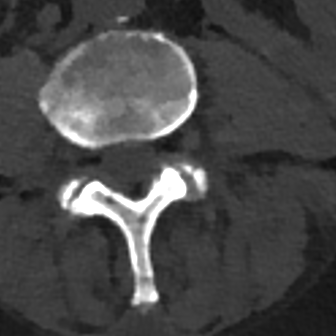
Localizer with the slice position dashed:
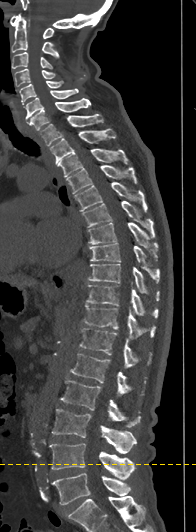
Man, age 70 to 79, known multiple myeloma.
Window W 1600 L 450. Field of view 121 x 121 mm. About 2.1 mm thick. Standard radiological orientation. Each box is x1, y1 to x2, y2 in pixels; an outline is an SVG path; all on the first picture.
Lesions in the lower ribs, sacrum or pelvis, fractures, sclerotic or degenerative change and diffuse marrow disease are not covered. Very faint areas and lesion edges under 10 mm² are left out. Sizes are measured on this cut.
Top picture: spine CT, axial close-up, monoenergetic 40 keV image; non-contrast, dual-layer spectral CT.
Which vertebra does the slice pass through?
The slice cuts parts of L4 and L5.
L4 lies at x1=39 y1=30 x2=198 y2=303.
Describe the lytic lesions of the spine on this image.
No lytic lesion was outlined on this cut.